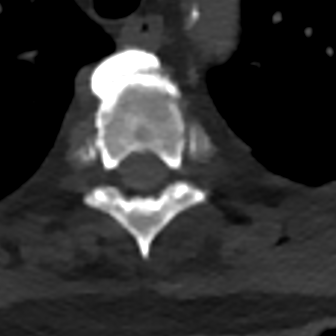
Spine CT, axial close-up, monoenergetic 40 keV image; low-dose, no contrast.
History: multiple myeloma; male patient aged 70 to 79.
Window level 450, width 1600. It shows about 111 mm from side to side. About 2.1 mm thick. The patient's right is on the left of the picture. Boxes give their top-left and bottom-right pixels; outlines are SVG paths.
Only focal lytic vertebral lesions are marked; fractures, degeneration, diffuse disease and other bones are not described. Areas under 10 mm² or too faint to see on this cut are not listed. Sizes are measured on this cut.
Thoracic spine.
The slice passes through T4.
T4 lies at x1=86 y1=54 x2=204 y2=257.
Spine lesions on this image:
No lytic lesion is recorded on this cut.